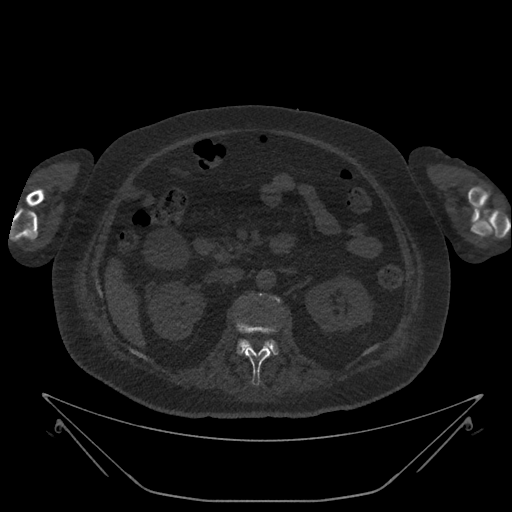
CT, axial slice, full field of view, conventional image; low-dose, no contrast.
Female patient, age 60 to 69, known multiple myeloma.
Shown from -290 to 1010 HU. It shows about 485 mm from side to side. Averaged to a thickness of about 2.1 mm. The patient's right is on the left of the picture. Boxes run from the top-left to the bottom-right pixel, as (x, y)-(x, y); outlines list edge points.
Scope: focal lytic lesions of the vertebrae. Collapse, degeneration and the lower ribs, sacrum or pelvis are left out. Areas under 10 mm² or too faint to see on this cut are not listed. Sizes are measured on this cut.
The slice lies in the lumbar spine.
Levels in the slice: L1 and L2.
Recorded lesions:
No focal lytic lesion is marked on this image.